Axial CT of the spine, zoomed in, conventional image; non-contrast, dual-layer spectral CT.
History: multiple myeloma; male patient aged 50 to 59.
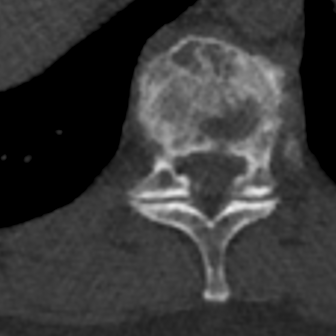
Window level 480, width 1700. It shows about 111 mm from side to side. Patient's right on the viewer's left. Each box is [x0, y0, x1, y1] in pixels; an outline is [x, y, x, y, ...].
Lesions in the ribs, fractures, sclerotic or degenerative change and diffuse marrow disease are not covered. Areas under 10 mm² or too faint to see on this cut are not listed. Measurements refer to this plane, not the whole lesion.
Region: thoracic spine.
The slice cuts parts of T11 and T12.
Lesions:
[{"label": "lytic lesion", "size": "9 x 5 mm", "location": "[172, 42, 195, 63]"}]